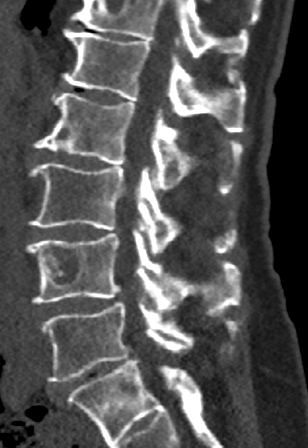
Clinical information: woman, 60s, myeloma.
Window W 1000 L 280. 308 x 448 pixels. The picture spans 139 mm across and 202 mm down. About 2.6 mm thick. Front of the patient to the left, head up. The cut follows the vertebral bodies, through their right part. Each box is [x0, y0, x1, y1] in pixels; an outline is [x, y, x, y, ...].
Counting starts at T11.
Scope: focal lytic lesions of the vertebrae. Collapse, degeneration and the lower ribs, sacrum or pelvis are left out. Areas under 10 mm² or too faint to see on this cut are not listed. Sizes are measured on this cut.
Spine CT, sagittal reformat, standard (polyenergetic) image; low-dose, no contrast.
Levels shown: T11 to L5.
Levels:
T11: [249, 0, 260, 22]; T12: [73, 0, 248, 63]; L1: [63, 29, 245, 132]; L2: [36, 94, 241, 193]; L3: [30, 163, 235, 253]; L4: [27, 228, 241, 317]; L5: [42, 303, 237, 380]
Recorded lesions:
Lytic lesion, partly visible, at [107, 0, 124, 14]. Lytic lesion, 18 x 11 mm, at [53, 247, 77, 284].
In all, two lytic lesions on this image.